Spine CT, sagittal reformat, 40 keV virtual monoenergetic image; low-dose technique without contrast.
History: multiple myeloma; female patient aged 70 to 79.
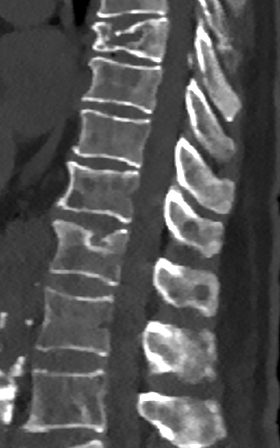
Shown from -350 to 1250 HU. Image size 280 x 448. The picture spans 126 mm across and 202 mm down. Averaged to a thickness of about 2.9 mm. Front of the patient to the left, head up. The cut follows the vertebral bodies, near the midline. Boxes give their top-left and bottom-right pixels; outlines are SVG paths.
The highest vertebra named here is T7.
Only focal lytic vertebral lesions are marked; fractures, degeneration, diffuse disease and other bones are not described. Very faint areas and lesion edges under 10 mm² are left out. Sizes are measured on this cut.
Vertebrae in view: T7 to L3.
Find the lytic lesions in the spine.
17 by 5 mm osteolytic lesion, in 2 parts (size of the first), outline M137 31H141V37L138 40L111 47L106 44V42L114 36L135 33Z and x1=146 y1=34 x2=154 y2=41.
10 by 8 mm osteolytic lesion, at x1=121 y1=69 x2=141 y2=86.
8 by 7 mm osteolytic lesion, at x1=68 y1=191 x2=83 y2=206.
7 by 5 mm osteolytic lesion, at x1=82 y1=178 x2=94 y2=191.
12 by 7 mm osteolytic lesion, at x1=62 y1=246 x2=80 y2=268.
8 by 5 mm osteolytic lesion, at x1=197 y1=285 x2=208 y2=299.
12 by 5 mm osteolytic lesion, at x1=88 y1=397 x2=100 y2=420.